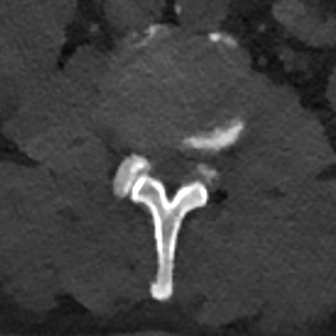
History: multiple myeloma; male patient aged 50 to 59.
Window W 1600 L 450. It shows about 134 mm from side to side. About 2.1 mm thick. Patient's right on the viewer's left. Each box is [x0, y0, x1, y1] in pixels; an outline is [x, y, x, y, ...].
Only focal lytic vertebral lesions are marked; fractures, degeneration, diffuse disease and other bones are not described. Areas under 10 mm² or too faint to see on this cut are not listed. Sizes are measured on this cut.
Axial CT of the spine, zoomed in, virtual monoenergetic reconstruction at 40 keV; non-contrast, dual-layer spectral CT.
Region: lumbar spine.
Levels in the slice: L3 and L4.
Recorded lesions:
No focal lytic lesion is marked on this image.